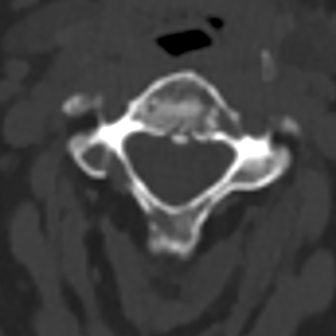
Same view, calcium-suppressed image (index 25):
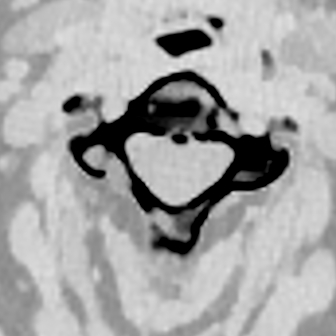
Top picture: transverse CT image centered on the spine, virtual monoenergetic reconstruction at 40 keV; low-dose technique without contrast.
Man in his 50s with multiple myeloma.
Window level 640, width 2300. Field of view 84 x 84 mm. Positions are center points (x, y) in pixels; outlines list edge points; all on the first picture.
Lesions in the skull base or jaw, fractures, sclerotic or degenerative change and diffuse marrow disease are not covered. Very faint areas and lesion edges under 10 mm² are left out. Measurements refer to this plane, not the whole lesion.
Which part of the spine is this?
Region: cervical spine.
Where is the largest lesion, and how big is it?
9 x 4 mm osteolytic lesion, outline (186, 85) (206, 90) (213, 97) (213, 103) (210, 106) (203, 104) (190, 93) (181, 98) (180, 91).